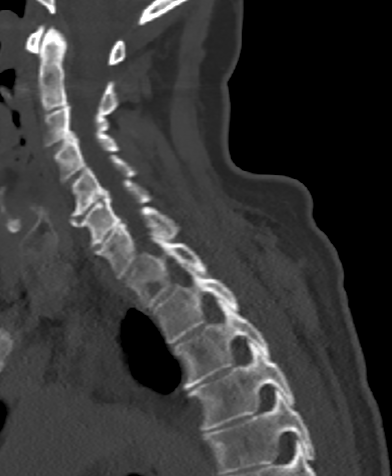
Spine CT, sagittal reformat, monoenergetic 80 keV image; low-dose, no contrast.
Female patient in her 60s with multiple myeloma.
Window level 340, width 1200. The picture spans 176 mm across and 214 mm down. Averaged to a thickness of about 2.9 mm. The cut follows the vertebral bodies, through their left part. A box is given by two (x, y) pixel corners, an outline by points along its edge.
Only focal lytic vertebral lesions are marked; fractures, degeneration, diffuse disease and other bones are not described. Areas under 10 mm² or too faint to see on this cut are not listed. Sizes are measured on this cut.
Vertebrae in view: C1 to T6.
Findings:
| Label | Size on this cut | Position |
|---|---|---|
| focal lytic lesion | 7 x 6 mm | (147, 282)-(161, 295) |
| focal lytic lesion | 10 x 6 mm | (190, 344)-(207, 362) |
| focal lytic lesion | 5 x 4 mm | (223, 388)-(232, 398) |
| focal lytic lesion | 6 x 3 mm | (243, 438)-(250, 450) |